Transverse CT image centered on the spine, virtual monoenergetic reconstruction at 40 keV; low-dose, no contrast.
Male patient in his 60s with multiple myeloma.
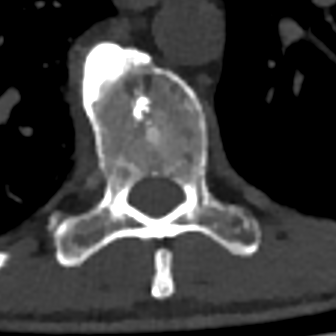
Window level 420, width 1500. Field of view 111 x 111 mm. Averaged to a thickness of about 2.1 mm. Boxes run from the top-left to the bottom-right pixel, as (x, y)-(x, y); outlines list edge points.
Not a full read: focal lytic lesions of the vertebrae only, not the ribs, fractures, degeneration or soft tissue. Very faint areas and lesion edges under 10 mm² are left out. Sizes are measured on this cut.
The slice lies in the thoracic spine.
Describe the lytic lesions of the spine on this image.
| Finding | Size | Location |
|---|---|---|
| focal osteolytic lesion | 6 x 4 mm | in 2 parts (size of the first), (125, 80)-(136, 96) and (143, 74)-(151, 90) |